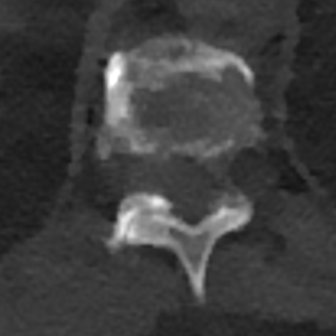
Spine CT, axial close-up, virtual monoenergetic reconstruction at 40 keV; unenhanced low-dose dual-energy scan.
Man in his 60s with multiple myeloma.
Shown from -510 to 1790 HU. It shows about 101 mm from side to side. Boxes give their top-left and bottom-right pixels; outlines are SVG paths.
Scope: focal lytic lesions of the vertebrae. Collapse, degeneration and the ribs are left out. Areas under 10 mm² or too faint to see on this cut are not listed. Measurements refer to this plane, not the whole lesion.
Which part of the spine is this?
The slice lies in the thoracic spine.
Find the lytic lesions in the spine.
No focal lytic lesion is marked on this image.